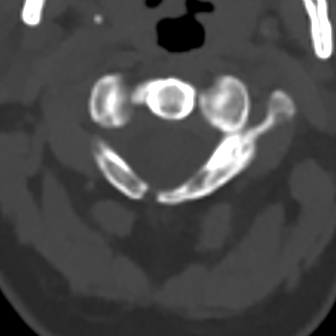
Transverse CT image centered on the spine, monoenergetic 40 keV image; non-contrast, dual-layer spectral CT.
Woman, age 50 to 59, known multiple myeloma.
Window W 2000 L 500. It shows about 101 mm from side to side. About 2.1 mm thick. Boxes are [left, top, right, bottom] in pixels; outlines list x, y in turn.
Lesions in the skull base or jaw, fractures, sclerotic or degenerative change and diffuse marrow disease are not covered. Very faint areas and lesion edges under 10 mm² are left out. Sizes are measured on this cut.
Levels in the slice: C1 and C2.
Recorded lesions:
No lytic lesion is recorded on this cut.